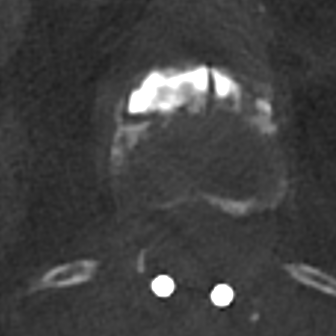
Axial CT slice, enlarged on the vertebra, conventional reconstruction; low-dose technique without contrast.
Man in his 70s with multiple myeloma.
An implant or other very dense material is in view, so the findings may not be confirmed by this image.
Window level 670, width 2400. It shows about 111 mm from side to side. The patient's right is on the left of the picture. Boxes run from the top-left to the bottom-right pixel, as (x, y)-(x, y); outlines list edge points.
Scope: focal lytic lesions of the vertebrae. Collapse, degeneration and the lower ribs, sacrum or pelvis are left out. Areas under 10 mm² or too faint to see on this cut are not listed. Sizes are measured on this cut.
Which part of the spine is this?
The slice lies in the thoracic and lumbar spine.
Vertebra: (111, 65)-(276, 261).
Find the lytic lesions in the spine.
No lytic lesion is recorded on this cut.